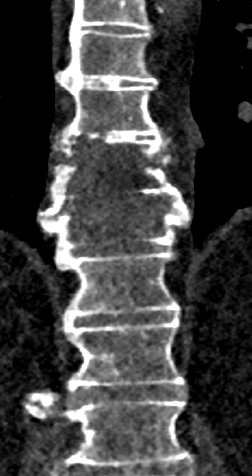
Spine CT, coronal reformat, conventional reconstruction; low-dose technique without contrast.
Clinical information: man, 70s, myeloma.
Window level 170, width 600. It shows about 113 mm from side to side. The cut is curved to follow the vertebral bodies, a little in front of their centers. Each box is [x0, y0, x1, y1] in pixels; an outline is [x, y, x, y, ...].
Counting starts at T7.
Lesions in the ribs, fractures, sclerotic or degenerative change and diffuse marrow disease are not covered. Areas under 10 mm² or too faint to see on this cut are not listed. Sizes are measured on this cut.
Vertebrae in view: T7 to L2.
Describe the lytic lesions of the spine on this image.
17 mm osteolytic lesion, at [82, 39, 110, 74]. 7 mm osteolytic lesion, at [97, 94, 110, 107]. Osteolytic lesion, 54 mm, outline [72, 145, 142, 145, 140, 152, 148, 160, 139, 159, 137, 168, 159, 186, 150, 183, 134, 190, 168, 199, 170, 204, 127, 214, 120, 229, 110, 226, 98, 239, 81, 233, 70, 240, 71, 216, 63, 205, 67, 200, 70, 211, 76, 208, 76, 197, 67, 195, 69, 181, 78, 169, 69, 159, 75, 152]. 8 mm osteolytic lesion, at [130, 284, 146, 298]. Osteolytic lesion, 10 mm, at [102, 432, 116, 452].
Summary: five osteolytic lesions. The largest measures 54 mm.